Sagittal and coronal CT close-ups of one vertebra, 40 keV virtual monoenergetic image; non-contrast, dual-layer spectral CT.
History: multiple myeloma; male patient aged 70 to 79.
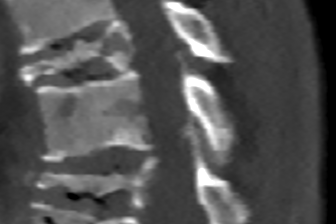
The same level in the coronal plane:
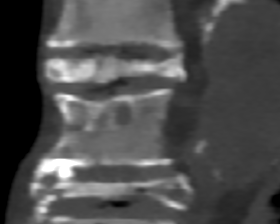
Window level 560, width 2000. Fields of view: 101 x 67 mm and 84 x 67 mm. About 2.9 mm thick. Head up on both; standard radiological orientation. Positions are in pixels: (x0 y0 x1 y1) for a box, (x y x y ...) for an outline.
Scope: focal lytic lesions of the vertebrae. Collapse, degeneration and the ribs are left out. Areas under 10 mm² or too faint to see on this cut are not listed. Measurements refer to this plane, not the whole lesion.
Region: thoracic spine.
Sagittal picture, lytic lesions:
[{"label": "lytic lesion", "size": "7 x 4 mm", "location": "(57 97 73 117)"}]
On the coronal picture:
[{"label": "lytic lesion", "size": "5 x 3 mm", "location": "(66 122 81 132)"},
{"label": "lytic lesion", "size": "7 x 5 mm", "location": "(115 105 130 125)"}]
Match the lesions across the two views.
Sagittal (57 97 73 117) matches coronal (115 105 130 125).